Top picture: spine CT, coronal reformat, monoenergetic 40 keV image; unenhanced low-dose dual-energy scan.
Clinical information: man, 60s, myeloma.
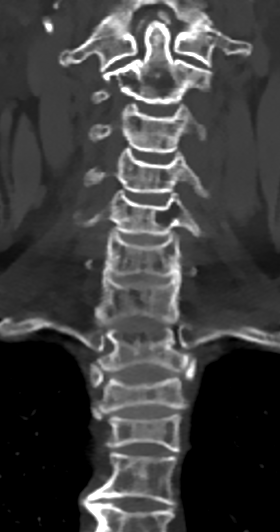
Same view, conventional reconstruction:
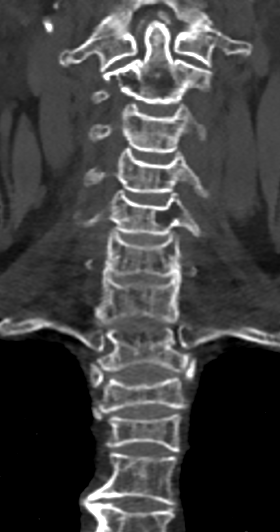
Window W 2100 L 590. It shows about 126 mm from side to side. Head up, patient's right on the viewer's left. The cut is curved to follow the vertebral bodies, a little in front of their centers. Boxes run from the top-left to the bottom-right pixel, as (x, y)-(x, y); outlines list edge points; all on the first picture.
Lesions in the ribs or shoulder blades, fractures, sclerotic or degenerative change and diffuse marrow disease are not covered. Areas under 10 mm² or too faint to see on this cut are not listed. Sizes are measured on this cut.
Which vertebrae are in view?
Levels shown: C1 to T5.
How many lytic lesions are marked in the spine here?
16 focal osteolytic lesions.
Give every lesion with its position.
- 1.1 x 0.6 cm focal osteolytic lesion, at (121, 75)-(139, 92).
- 1.4 x 1.1 cm focal osteolytic lesion, at (144, 68)-(174, 96).
- 0.6 x 0.4 cm focal osteolytic lesion, at (130, 117)-(141, 129).
- 0.7 x 0.4 cm focal osteolytic lesion, at (160, 170)-(169, 184).
- 1.2 x 0.8 cm focal osteolytic lesion, outline (173, 202) (176, 203) (180, 210) (178, 217) (173, 218) (167, 226) (163, 226) (156, 221) (155, 214) (156, 212) (166, 211).
- 0.7 x 0.4 cm focal osteolytic lesion, at (153, 256)-(161, 270).
- 0.7 x 0.5 cm focal osteolytic lesion, at (164, 244)-(174, 257).
- 1.0 x 0.4 cm focal osteolytic lesion, in 2 parts (size of the first), (130, 289)-(143, 306) and (113, 292)-(121, 310).
- 0.6 x 0.4 cm focal osteolytic lesion, at (123, 333)-(135, 342).
- 0.4 x 0.3 cm focal osteolytic lesion, at (147, 391)-(154, 397).
- 0.7 x 0.5 cm focal osteolytic lesion, at (164, 387)-(175, 399).
- 0.9 x 0.4 cm focal osteolytic lesion, in 2 parts (size of the first), (164, 422)-(172, 442) and (119, 426)-(130, 438).
- 1.0 x 0.8 cm focal osteolytic lesion, at (114, 471)-(133, 490).
- 1.7 x 0.9 cm focal osteolytic lesion, at (147, 464)-(167, 497).
- 0.5 x 0.3 cm focal osteolytic lesion, at (110, 519)-(118, 529).
- Partly shown focal osteolytic lesion, at (126, 517)-(159, 531).